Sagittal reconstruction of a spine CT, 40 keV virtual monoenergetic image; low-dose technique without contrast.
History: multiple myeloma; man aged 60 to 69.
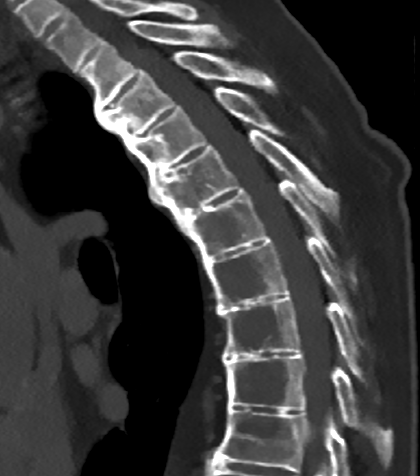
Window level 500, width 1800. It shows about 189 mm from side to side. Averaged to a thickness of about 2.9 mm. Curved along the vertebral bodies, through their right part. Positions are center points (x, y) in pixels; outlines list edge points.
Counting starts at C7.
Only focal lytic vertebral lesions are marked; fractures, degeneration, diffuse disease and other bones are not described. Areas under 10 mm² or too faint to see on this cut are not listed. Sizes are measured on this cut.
Levels shown: C7 to T11.
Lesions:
- Focal lytic lesion, 24 x 19 mm, seen as 2 separate areas, of which the first was measured, outline (258, 307) (271, 307) (282, 341) (279, 345) (266, 345) (264, 342) (257, 349) (245, 349) (233, 334) (233, 319) (239, 311) (253, 310) and outline (243, 255) (252, 256) (258, 282) (262, 285) (262, 292) (257, 292) (249, 297) (236, 295) (234, 301) (229, 301) (226, 298) (230, 296) (222, 291) (214, 267).
- Focal lytic lesion, 25 x 19 mm, outline (258, 362) (282, 363) (286, 381) (284, 397) (279, 403) (253, 403) (243, 401) (237, 395) (237, 371) (249, 363).
- Focal lytic lesion, 19 x 10 mm, at center (257, 426).